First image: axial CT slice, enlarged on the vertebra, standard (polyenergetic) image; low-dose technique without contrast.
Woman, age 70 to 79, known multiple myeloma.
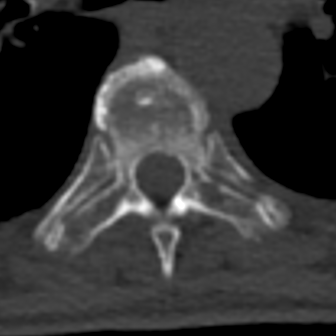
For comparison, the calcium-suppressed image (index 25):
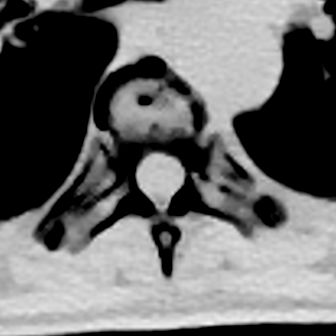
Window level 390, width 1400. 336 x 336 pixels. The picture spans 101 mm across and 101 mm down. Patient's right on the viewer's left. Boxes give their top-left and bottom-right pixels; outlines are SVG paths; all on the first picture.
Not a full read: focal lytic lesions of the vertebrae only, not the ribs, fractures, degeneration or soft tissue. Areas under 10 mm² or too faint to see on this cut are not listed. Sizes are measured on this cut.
Thoracic spine.
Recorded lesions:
No lytic lesion is recorded on this cut.